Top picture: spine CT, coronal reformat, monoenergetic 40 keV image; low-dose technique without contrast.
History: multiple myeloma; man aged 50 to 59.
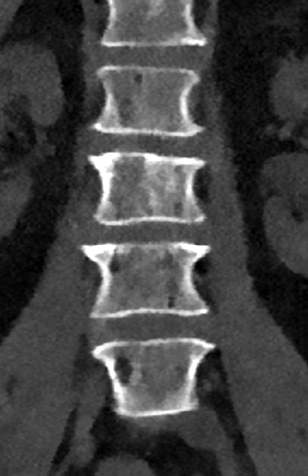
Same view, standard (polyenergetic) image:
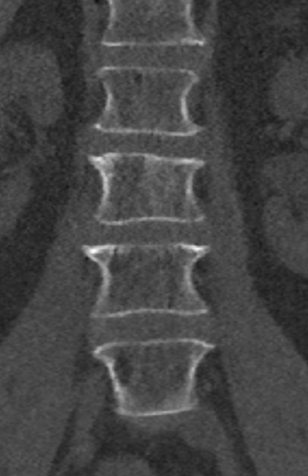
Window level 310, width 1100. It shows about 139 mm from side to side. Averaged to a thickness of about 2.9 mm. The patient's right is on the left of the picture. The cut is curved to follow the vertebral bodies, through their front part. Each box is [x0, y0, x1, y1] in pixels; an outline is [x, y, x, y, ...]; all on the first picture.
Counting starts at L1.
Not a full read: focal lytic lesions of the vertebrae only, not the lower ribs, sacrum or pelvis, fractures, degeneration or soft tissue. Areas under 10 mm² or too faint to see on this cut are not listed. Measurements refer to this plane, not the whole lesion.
The image shows L1 to L5.
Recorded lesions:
| Label | Size on this cut | Position |
|---|---|---|
| osteolytic lesion | 13 x 6 mm | [118, 98, 130, 125] |
| osteolytic lesion | 4 x 3 mm | [134, 75, 141, 82] |
| osteolytic lesion | 8 x 5 mm | [110, 255, 121, 272] |
| osteolytic lesion | 19 x 8 mm | in 2 parts (size of the first), [160, 252, 180, 293] and [168, 298, 174, 307] |
| osteolytic lesion | 15 x 8 mm | [114, 351, 132, 383] |